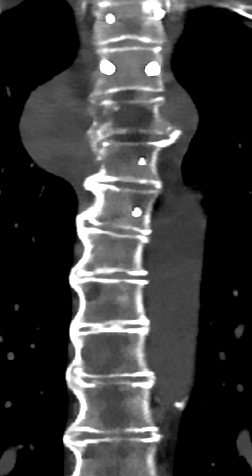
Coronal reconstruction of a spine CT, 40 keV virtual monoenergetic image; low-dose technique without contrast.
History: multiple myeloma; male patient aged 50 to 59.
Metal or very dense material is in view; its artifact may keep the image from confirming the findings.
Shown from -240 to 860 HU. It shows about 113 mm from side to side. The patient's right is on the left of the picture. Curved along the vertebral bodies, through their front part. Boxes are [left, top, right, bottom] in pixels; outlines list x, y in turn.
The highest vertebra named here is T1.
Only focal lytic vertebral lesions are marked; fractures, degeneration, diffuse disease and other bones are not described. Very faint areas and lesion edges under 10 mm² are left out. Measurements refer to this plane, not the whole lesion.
Vertebrae in view: T1 to T10.
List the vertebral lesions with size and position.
16 by 10 mm osteolytic lesion, in 2 parts (size of the first), [87, 300, 121, 321] and [85, 283, 102, 300].
23 by 18 mm osteolytic lesion, outline [100, 334, 127, 336, 129, 343, 121, 347, 120, 351, 123, 352, 125, 359, 129, 360, 130, 364, 127, 364, 125, 360, 121, 366, 113, 367, 110, 373, 97, 374, 93, 372, 82, 357, 81, 349, 91, 336].
21 by 14 mm osteolytic lesion, at [97, 385, 129, 427].
5 by 3 mm osteolytic lesion, at [117, 448, 127, 456].